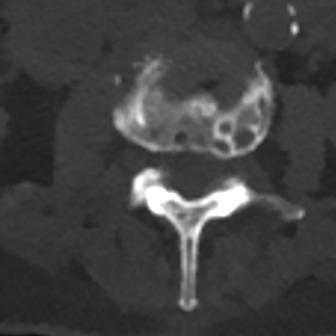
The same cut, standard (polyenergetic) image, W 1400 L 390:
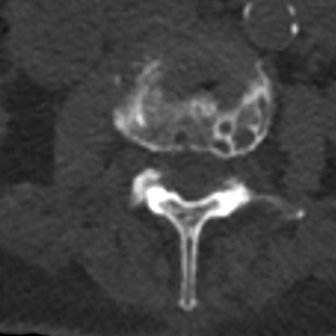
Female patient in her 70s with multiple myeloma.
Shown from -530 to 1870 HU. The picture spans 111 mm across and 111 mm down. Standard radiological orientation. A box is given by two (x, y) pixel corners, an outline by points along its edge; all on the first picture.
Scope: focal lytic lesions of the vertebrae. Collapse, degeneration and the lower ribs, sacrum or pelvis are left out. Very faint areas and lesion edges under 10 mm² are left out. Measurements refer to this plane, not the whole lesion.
Top picture: axial CT slice, enlarged on the vertebra, monoenergetic 40 keV image; non-contrast, dual-layer spectral CT.
Region: lumbar spine.
Levels in the slice: L2 and L3.
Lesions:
0.7 x 0.5 cm focal osteolytic lesion, at (234, 130)-(254, 147).